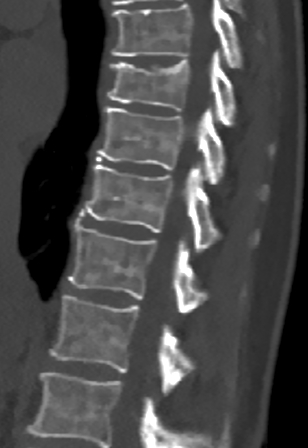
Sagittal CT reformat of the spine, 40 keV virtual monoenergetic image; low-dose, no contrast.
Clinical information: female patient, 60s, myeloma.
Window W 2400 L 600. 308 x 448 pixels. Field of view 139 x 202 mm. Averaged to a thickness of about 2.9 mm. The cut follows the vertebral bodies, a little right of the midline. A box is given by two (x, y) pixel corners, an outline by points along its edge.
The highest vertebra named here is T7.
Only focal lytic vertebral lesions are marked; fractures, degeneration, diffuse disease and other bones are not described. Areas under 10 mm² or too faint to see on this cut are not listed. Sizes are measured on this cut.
The image shows T7 to L2.
Recorded lesions:
| Label | Size on this cut | Position |
|---|---|---|
| focal lytic lesion | 5 x 3 mm | (123, 17)-(130, 27) |
| focal lytic lesion | 6 x 3 mm | (110, 141)-(122, 147) |
| focal lytic lesion | 9 x 5 mm | (93, 200)-(111, 211) |
| focal lytic lesion | 5 x 3 mm | (79, 249)-(85, 259) |
| focal lytic lesion | 6 x 3 mm | (114, 274)-(126, 282) |